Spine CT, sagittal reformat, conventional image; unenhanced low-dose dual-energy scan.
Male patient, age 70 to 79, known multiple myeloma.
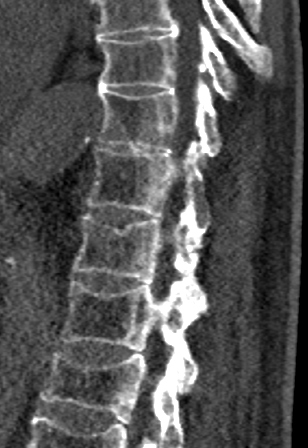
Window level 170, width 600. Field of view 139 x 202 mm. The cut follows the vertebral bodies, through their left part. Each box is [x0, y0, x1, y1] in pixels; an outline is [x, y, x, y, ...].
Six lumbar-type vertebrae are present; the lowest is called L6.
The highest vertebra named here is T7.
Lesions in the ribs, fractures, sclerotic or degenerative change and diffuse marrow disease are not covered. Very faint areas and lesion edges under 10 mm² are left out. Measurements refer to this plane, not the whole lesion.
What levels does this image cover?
Levels shown: T7 to L3.
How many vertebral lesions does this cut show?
Six lytic lesions.
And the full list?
- Lytic lesion, partly visible, at [119, 0, 129, 18].
- Lytic lesion, 20 mm, outline [112, 97, 123, 99, 127, 102, 136, 102, 137, 111, 141, 115, 134, 127, 135, 133, 127, 131, 122, 120, 116, 117, 114, 110, 109, 105, 109, 101].
- Lytic lesion, 17 mm, outline [116, 175, 118, 175, 121, 180, 132, 185, 125, 187, 123, 190, 125, 193, 134, 194, 132, 201, 127, 204, 116, 199, 99, 200, 98, 198, 102, 181, 104, 179, 114, 179].
- Lytic lesion, 13 mm, outline [103, 314, 119, 319, 118, 322, 123, 329, 121, 336, 115, 336, 114, 340, 112, 340, 107, 336, 99, 335, 96, 324, 100, 323].
- Lytic lesion, 6 mm, at [101, 371, 110, 383].
- Lytic lesion, partly visible, at [62, 436, 84, 447].